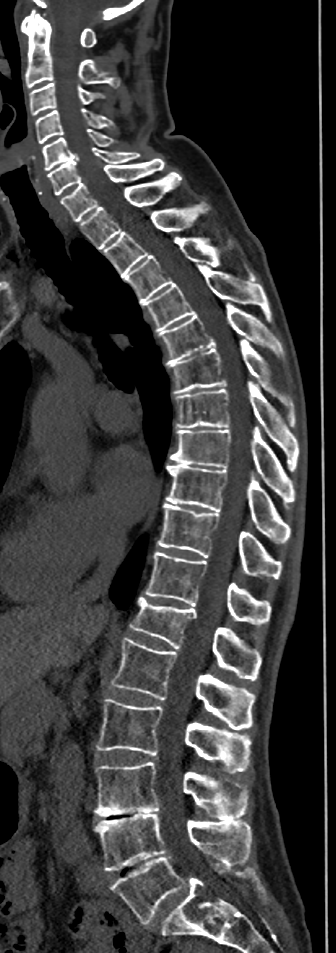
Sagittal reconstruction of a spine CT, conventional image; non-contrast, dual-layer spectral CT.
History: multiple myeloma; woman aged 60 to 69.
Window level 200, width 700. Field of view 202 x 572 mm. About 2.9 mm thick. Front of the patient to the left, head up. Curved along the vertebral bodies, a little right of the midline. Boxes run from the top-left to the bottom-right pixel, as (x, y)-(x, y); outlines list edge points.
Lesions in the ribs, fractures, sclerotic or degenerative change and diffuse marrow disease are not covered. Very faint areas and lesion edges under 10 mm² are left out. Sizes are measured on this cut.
Vertebrae in view: C1 to L5.
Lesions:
Lytic lesion, 0.8 x 0.6 cm, at (32, 54)-(41, 67). 0.6 x 0.3 cm lytic lesion, seen as 2 separate areas, of which the first was measured, (112, 247)-(121, 253) and (127, 243)-(134, 248). 1.6 x 0.6 cm lytic lesion, at (184, 246)-(208, 259); about 20 HU inside. Lytic lesion, 1.4 x 0.4 cm, at (153, 303)-(165, 322); about 60 HU inside. Lytic lesion, 1.3 x 0.5 cm, at (177, 344)-(196, 354). 1.3 x 0.8 cm lytic lesion, at (189, 363)-(201, 383); about -10 HU inside. Lytic lesion, 1.5 x 0.7 cm, at (205, 357)-(219, 379); about 20 HU inside. 1.8 x 1.2 cm lytic lesion, seen as 2 separate areas, of which the first was measured, (191, 398)-(210, 422) and (183, 400)-(186, 423); about 40 HU inside. 1.2 x 0.6 cm lytic lesion, seen as 2 separate areas, of which the first was measured, (182, 479)-(191, 497) and (193, 488)-(199, 494); about 20 HU inside. 1.7 x 0.6 cm lytic lesion, at (174, 516)-(184, 543); about 30 HU inside. Lytic lesion, 0.9 x 0.6 cm, at (104, 734)-(116, 744). 1.4 x 1.0 cm lytic lesion, at (109, 712)-(129, 728); about 20 HU inside. Lytic lesion, 2.3 x 0.9 cm, at (138, 766)-(153, 803); about 10 HU inside. 1.6 x 0.9 cm lytic lesion, at (144, 826)-(158, 850); about 20 HU inside.
Summary: 14 lytic lesions. Largest: 2.3 x 0.9 cm.